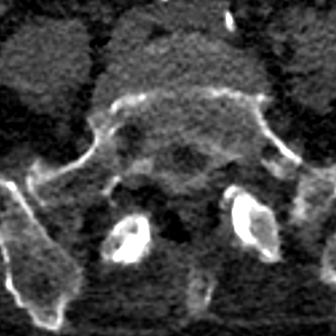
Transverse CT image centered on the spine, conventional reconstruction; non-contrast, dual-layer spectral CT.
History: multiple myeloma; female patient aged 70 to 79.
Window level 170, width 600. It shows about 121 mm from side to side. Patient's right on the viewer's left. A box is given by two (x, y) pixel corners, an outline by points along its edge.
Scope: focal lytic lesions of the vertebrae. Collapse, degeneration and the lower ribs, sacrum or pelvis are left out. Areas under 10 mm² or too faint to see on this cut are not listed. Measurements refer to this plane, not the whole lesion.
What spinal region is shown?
The slice lies in the lumbar spine.
The vertebra's cross-section is at (25, 88)-(301, 261).
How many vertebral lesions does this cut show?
Three focal lytic lesions.
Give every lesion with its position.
- 13 x 8 mm focal lytic lesion, outline (127, 125) (142, 126) (142, 137) (133, 154) (120, 153) (126, 146) (125, 138) (120, 131).
- 13 x 8 mm focal lytic lesion, outline (176, 147) (190, 147) (203, 155) (207, 159) (204, 166) (192, 170) (182, 170) (173, 161) (173, 151).
- 7 x 5 mm focal lytic lesion, at (262, 144)-(279, 157).